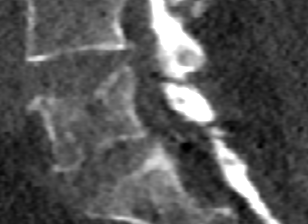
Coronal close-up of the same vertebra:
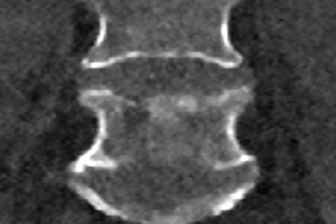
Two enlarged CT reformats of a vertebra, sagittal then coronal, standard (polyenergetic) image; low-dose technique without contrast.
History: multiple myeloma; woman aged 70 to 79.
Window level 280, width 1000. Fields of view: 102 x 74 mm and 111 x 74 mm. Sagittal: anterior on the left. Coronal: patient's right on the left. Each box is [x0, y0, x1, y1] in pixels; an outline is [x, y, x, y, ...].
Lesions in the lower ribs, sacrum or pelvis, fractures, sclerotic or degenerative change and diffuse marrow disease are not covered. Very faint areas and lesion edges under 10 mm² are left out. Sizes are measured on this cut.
Region: lumbar spine.
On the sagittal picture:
| Finding | Size | Location |
|---|---|---|
| focal lytic lesion | 8 x 6 mm | [85, 99, 104, 122] |
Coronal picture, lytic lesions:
| Label | Size on this cut | Position |
|---|---|---|
| focal lytic lesion | 12 x 9 mm, about 30 HU inside | [122, 106, 149, 138] |
| focal lytic lesion | 8 x 4 mm | [186, 115, 209, 128] |
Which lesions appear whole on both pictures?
The lesion at [85, 99, 104, 122] (sagittal) is the one at [122, 106, 149, 138] (coronal): 6 mm front to back, 9 mm side to side, 11 mm tall.